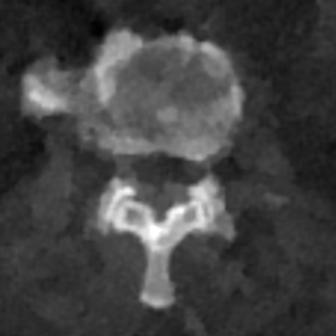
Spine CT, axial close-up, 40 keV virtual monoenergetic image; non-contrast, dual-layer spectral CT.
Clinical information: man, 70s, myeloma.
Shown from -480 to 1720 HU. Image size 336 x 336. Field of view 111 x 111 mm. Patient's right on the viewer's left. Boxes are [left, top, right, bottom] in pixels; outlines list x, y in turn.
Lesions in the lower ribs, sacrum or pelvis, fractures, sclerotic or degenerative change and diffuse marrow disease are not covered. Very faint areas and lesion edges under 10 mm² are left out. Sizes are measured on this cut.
The slice lies in the lumbar spine.
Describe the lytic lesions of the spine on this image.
No focal lytic lesion is marked on this image.